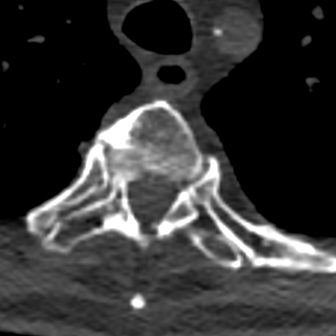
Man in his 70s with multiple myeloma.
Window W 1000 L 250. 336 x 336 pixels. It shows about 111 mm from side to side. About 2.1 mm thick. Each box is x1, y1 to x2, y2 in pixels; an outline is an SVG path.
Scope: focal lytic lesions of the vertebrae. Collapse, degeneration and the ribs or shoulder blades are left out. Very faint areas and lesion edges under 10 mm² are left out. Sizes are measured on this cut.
Transverse CT image centered on the spine, conventional image; low-dose technique without contrast.
Region: thoracic spine.
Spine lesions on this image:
No lytic lesion is recorded on this cut.